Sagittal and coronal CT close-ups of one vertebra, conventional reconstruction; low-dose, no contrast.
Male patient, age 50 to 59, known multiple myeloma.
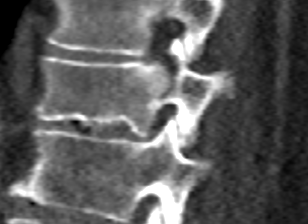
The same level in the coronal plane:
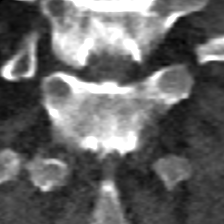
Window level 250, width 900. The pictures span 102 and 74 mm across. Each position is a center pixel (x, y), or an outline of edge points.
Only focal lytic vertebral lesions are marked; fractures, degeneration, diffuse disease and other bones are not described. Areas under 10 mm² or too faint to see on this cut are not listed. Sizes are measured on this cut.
Thoracic spine.
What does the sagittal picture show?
- Lytic lesion, partly visible, at center (199, 8).
- Lytic lesion, 0.7 x 0.5 cm, at center (192, 88).
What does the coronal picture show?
Lytic lesion, partly visible, at center (56, 7).
Lytic lesion, 0.6 x 0.5 cm, at center (58, 88).
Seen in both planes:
Sagittal center (192, 88) matches coronal center (58, 88); AP 7 mm, transverse 6 mm, craniocaudal 5 mm.